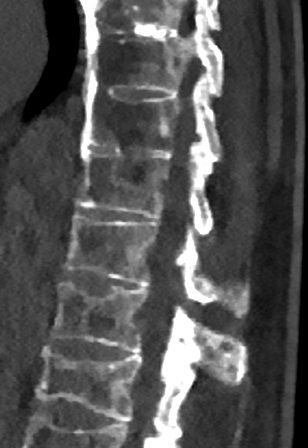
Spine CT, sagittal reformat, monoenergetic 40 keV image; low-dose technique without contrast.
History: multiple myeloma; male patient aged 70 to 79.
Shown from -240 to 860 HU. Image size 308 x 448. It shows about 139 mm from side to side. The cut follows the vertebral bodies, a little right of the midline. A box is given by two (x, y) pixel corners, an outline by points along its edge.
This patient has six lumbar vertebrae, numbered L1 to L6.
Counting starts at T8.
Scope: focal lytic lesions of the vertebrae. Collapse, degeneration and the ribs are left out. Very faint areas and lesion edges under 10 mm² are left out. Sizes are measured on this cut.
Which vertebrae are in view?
The image shows T8 to L3.
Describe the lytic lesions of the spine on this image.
Partly shown lytic lesion, outline (113, 0) (121, 1) (121, 7) (113, 15) (128, 18) (130, 23) (127, 26) (117, 28) (104, 22) (100, 18) (107, 15) (106, 8) (108, 2).
49 x 31 mm lytic lesion, outline (104, 42) (134, 42) (140, 55) (149, 55) (154, 49) (162, 52) (153, 53) (162, 56) (163, 67) (153, 60) (138, 61) (140, 70) (130, 73) (127, 83) (116, 82) (106, 90) (114, 102) (148, 108) (145, 112) (151, 118) (136, 121) (143, 135) (140, 143) (121, 143) (110, 129) (105, 139) (95, 136) (98, 46).
19 x 10 mm lytic lesion, in 2 parts (size of the first), (87, 158)-(110, 199) and (120, 150)-(145, 184).
16 x 9 mm lytic lesion, outline (91, 225) (97, 228) (105, 228) (100, 231) (91, 230) (103, 238) (100, 241) (101, 244) (95, 245) (94, 249) (90, 249) (86, 255) (83, 255) (84, 250) (79, 241) (89, 237).
12 x 8 mm lytic lesion, in 2 parts (size of the first), (88, 316)-(114, 334) and (71, 298)-(83, 305).